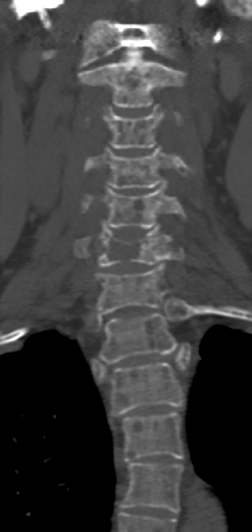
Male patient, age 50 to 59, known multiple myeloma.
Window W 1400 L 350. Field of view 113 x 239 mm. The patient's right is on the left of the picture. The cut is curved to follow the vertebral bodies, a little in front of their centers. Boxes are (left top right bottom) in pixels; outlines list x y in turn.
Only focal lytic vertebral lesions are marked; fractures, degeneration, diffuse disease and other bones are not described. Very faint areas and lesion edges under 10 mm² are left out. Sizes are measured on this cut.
Coronal reconstruction of a spine CT, standard (polyenergetic) image; unenhanced low-dose dual-energy scan.
The image shows C1 to T5.
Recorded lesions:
- 7 by 4 mm lytic lesion, at (117 129 127 143).
- 4 by 3 mm lytic lesion, at (119 177 126 184).
- 11 by 5 mm lytic lesion, at (132 199 144 222).
- 19 by 12 mm lytic lesion, outline (136 237 145 238 140 242 139 250 134 258 121 262 108 257 108 244 111 238 116 240).
- 7 by 4 mm lytic lesion, at (145 320 155 334).
- 5 by 4 mm lytic lesion, at (117 393 126 403).
- 5 by 3 mm lytic lesion, at (161 368 168 377).
- 5 by 4 mm lytic lesion, at (133 422 142 431).
- 13 by 5 mm lytic lesion, at (164 418 176 446).
- 5 by 4 mm lytic lesion, at (164 491 174 499).